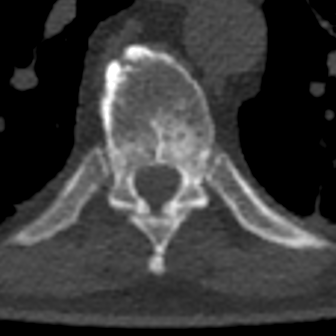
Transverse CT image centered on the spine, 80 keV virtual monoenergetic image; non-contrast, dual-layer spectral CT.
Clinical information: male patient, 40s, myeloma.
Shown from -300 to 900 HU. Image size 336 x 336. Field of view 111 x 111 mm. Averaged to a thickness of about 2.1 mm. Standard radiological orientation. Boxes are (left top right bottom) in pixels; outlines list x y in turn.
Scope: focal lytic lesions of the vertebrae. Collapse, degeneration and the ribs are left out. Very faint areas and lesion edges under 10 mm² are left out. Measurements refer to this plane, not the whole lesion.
The slice lies in the thoracic spine.
Vertebra: (100 45 214 214).
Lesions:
No lytic lesion was outlined on this cut.